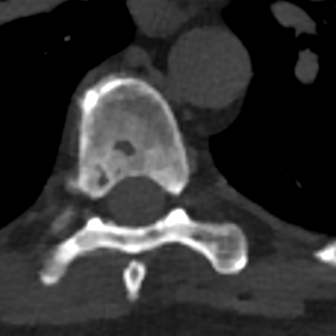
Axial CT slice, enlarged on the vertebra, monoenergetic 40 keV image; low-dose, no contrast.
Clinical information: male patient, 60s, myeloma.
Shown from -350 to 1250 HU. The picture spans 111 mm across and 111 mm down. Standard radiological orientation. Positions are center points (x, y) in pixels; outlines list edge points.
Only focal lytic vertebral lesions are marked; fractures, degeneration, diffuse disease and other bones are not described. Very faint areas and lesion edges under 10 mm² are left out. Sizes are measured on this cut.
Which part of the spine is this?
Thoracic spine.
The slice cuts parts of T7 and T8.
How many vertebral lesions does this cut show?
One lytic lesion.
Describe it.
Lytic lesion, 8 x 4 mm, at center (124, 148).